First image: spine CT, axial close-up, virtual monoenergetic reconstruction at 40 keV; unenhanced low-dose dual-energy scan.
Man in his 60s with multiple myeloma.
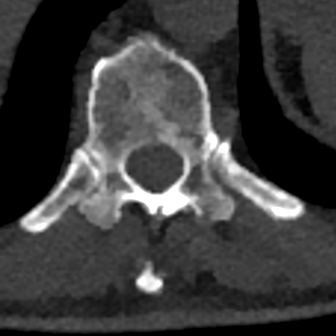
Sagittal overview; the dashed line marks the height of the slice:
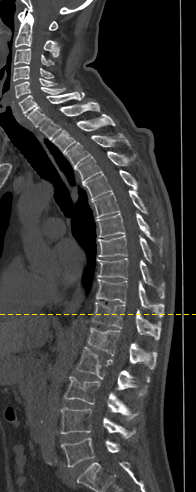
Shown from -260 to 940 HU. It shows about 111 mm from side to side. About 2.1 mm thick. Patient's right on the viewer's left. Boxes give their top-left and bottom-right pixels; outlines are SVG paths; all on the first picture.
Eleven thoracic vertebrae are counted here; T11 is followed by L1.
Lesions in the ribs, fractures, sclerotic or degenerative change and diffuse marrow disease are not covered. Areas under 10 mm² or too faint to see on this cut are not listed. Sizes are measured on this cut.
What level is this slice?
The slice cuts parts of T10 and T11.
T11 lies at x1=81 y1=39 x2=233 y2=222.
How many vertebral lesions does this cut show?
Four focal osteolytic lesions.
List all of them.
- 6 x 2 mm focal osteolytic lesion, at x1=121 y1=82 x2=129 y2=97.
- 7 x 5 mm focal osteolytic lesion, at x1=161 y1=63 x2=182 y2=77.
- 6 x 4 mm focal osteolytic lesion, at x1=187 y1=131 x2=203 y2=147.
- 8 x 4 mm focal osteolytic lesion, at x1=187 y1=167 x2=200 y2=189.